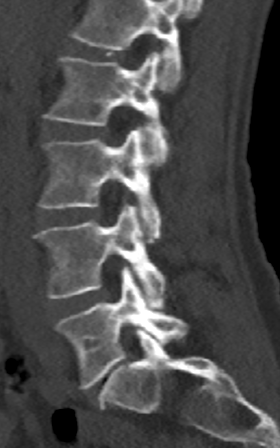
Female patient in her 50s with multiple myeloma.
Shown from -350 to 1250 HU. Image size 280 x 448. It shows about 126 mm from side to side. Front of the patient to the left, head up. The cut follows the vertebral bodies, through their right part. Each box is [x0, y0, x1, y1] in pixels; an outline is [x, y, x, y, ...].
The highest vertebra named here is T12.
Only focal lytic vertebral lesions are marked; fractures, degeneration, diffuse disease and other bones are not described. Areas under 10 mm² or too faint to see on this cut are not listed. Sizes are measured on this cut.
Sagittal CT reformat of the spine, conventional image; low-dose, no contrast.
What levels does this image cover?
Levels shown: T12 to L5.
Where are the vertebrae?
T12: [185, 0, 201, 18]
L1: [70, 0, 184, 91]
L2: [44, 52, 166, 165]
L3: [37, 127, 160, 241]
L4: [35, 204, 164, 308]
L5: [55, 267, 186, 388]
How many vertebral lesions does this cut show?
One focal lytic lesion.
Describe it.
- Focal lytic lesion, 6 x 4 mm, at [89, 105, 99, 115].